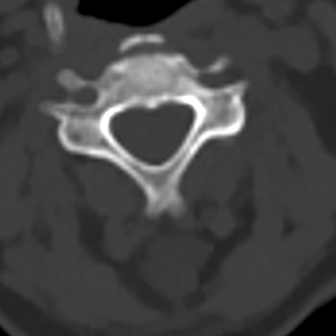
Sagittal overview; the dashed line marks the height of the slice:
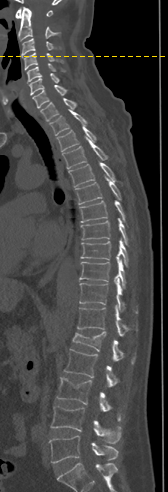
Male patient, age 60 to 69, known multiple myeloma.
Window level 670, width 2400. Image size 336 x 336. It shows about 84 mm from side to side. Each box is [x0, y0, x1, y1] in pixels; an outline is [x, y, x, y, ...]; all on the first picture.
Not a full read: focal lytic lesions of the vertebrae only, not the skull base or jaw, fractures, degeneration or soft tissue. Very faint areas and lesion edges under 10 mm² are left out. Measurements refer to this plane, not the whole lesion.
First image: axial CT of the spine, zoomed in, virtual monoenergetic reconstruction at 40 keV; non-contrast, dual-layer spectral CT.
This is C4.
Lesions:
No lytic lesion is recorded on this cut.